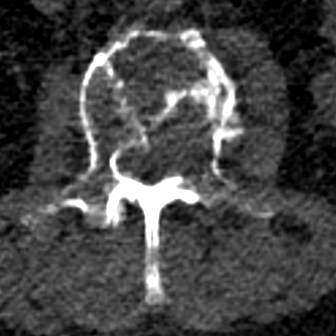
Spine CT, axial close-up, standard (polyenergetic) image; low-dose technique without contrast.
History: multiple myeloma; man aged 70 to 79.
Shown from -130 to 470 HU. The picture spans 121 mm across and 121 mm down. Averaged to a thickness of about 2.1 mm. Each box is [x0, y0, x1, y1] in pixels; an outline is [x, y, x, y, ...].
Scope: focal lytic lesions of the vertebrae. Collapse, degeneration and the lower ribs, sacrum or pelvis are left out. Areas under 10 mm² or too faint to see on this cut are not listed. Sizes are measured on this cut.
Region: lumbar spine.
Vertebra: [23, 28, 272, 301].
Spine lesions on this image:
Lytic lesion, 29 x 11 mm, at [86, 85, 122, 163].
Lytic lesion, 33 x 27 mm, seen as 2 separate areas, of which the first was measured, outline [139, 36, 151, 36, 158, 42, 176, 39, 192, 52, 204, 70, 199, 79, 181, 79, 174, 86, 165, 87, 163, 105, 154, 114, 139, 114, 129, 105, 124, 94, 125, 82, 113, 67, 116, 53] and [148, 100, 209, 149].